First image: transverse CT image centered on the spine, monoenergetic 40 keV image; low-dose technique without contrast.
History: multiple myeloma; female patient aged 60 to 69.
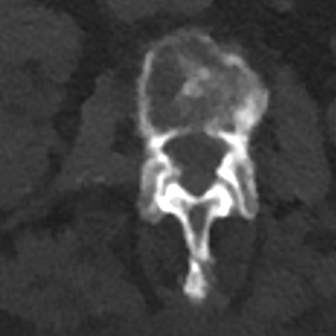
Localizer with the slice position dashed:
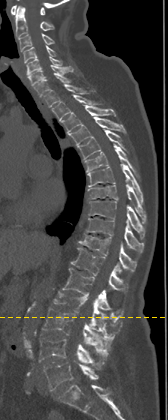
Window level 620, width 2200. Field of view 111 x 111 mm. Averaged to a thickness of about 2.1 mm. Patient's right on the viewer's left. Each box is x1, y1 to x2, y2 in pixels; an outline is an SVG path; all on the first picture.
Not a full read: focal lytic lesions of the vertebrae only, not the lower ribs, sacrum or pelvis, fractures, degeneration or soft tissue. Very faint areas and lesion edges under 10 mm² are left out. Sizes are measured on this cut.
Levels in the slice: L1, L2 and L3.
L3 lies at x1=138 y1=31 x2=267 y2=218.
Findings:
22 x 11 mm lytic lesion, at x1=148 y1=60 x2=184 y2=125. 14 x 4 mm lytic lesion, at x1=192 y1=42 x2=225 y2=70.
In all, two lytic lesions on this image. Largest: 22 x 11 mm.